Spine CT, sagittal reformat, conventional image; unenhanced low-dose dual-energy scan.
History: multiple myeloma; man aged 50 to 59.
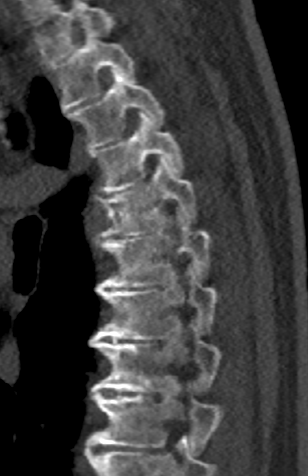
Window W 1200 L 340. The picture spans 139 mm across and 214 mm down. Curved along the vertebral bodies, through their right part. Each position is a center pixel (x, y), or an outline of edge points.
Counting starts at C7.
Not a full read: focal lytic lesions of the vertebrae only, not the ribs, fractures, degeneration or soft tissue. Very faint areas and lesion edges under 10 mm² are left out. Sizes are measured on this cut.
Levels shown: C7 to T10.
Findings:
Lytic lesion, 4 x 3 mm, at center (48, 24). Lytic lesion, 8 x 6 mm, at center (85, 75).
In all, two lytic lesions on this image. Largest: 8 x 6 mm.